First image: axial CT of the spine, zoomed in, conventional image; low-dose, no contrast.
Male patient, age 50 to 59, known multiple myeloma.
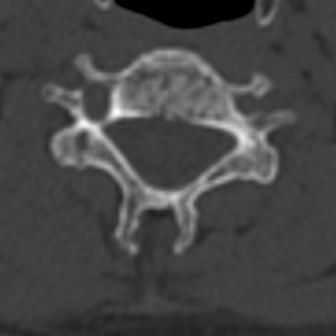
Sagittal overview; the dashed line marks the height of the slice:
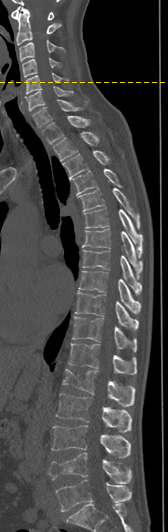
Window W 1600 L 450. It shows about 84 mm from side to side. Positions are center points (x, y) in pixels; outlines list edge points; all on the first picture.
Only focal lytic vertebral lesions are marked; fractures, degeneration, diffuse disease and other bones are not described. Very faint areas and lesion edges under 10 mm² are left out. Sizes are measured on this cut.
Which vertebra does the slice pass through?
Level: C5.
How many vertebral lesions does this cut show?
One lytic lesion.
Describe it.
4 by 3 mm lytic lesion, at center (80, 140).